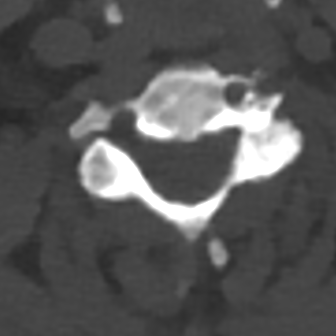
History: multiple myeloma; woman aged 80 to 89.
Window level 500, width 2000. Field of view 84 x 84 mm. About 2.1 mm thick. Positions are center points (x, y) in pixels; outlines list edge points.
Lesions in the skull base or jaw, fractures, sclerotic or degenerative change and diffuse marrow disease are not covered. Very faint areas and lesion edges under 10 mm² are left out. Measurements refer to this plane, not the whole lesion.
Axial CT slice, enlarged on the vertebra, 40 keV virtual monoenergetic image; low-dose, no contrast.
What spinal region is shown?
Cervical spine.
Levels in the slice: C4 and C5.
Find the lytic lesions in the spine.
No lytic lesion is recorded on this cut.